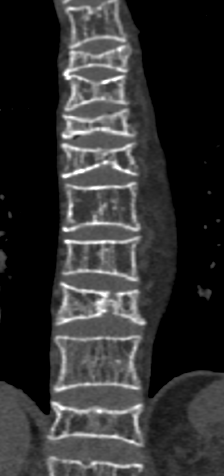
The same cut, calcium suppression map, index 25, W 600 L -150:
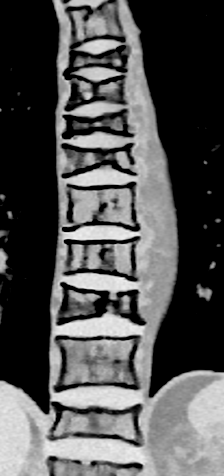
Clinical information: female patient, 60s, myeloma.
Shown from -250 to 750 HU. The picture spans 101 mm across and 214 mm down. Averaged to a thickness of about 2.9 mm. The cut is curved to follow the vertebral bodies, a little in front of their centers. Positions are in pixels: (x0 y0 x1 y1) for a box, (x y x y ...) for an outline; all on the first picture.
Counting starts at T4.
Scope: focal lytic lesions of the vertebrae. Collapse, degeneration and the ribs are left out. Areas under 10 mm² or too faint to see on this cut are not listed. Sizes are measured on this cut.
First image: coronal CT reformat of the spine, standard (polyenergetic) image; low-dose, no contrast.
Vertebrae in view: T4 to L2.
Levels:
T4: (65 0 126 46)
T5: (65 46 131 74)
T6: (65 75 126 110)
T7: (62 110 135 137)
T8: (62 144 137 176)
T9: (62 183 139 230)
T10: (62 237 139 280)
T11: (56 284 144 324)
T12: (54 336 141 390)
L1: (47 402 144 445)
L2: (47 458 142 475)
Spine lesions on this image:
2.3 x 1.4 cm focal lytic lesion, outline (111 4 113 4 113 19 115 20 118 32 117 33 111 27 107 26 105 28 105 33 98 34 91 29 89 34 88 29 85 27 83 29 83 38 80 38 72 13 81 13 80 17 86 21 90 19 91 14 95 14 97 17 102 17 107 20 108 7). Focal lytic lesion, 0.7 x 0.4 cm, in 2 parts (size of the first), (102 83 116 91) and (80 82 90 88). Focal lytic lesion, 0.6 x 0.5 cm, at (84 152 96 163). 0.8 x 0.5 cm focal lytic lesion, at (116 152 128 168). 2.9 x 1.5 cm focal lytic lesion, outline (103 190 110 190 114 193 119 190 129 191 131 195 129 198 130 221 108 219 106 217 108 203 104 201 98 204 87 221 76 223 73 218 73 207 78 200 73 196 73 193 75 191 95 191 98 198). Focal lytic lesion, 1.4 x 0.8 cm, in 3 parts (size of the first), (112 244 130 272), (88 246 100 268) and (71 245 83 267). Focal lytic lesion, 1.2 x 0.5 cm, in 2 parts (size of the first), (70 291 96 302) and (123 296 129 308). Focal lytic lesion, 1.6 x 0.7 cm, in 3 parts (size of the first), (73 347 87 381), (118 341 131 358) and (97 362 111 378). Focal lytic lesion, 1.1 x 0.8 cm, in 3 parts (size of the first), (115 414 133 438), (70 416 86 430) and (54 422 64 434). Focal lytic lesion, partly shown, in 3 parts, (56 464 78 475), (117 469 133 475) and (86 469 96 475).
In all, ten focal lytic lesions on this image.